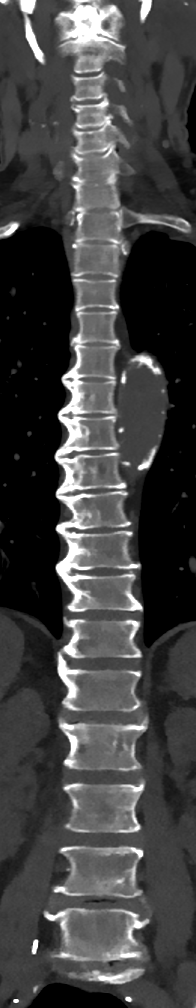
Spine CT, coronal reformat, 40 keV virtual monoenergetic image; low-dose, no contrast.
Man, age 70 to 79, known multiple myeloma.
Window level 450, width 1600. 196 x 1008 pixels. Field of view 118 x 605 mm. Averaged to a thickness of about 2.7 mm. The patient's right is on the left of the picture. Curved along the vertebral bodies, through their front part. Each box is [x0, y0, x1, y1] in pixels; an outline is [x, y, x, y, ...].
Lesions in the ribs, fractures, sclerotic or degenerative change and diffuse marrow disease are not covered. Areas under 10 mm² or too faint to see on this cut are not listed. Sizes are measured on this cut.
Levels shown: C1 to L5.
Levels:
C1: [56, 5, 123, 39]; C2: [59, 13, 124, 72]; C3: [71, 73, 124, 100]; C4: [73, 98, 127, 127]; C5: [73, 124, 128, 153]; C6: [53, 147, 134, 184]; C7: [73, 178, 119, 211]; T1: [75, 212, 122, 242]; T2: [72, 244, 120, 276]; T3: [74, 279, 118, 309]; T4: [73, 312, 118, 343]; T5: [64, 345, 116, 378]; T6: [60, 381, 115, 412]; T7: [57, 416, 118, 454]; T8: [56, 453, 126, 492]; T9: [57, 491, 130, 529]; T10: [57, 530, 137, 569]; T11: [57, 569, 142, 611]; T12: [62, 619, 141, 658]; L1: [59, 660, 141, 710]; L2: [60, 723, 145, 770]; L3: [63, 784, 144, 831]; L4: [53, 847, 142, 896]; L5: [45, 908, 148, 959]
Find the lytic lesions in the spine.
| Finding | Size | Location |
|---|---|---|
| focal lytic lesion | 9 x 5 mm | [107, 50, 121, 57] |
| focal lytic lesion | 7 x 5 mm | [98, 463, 106, 474] |
| focal lytic lesion | 7 x 5 mm | [78, 744, 85, 755] |